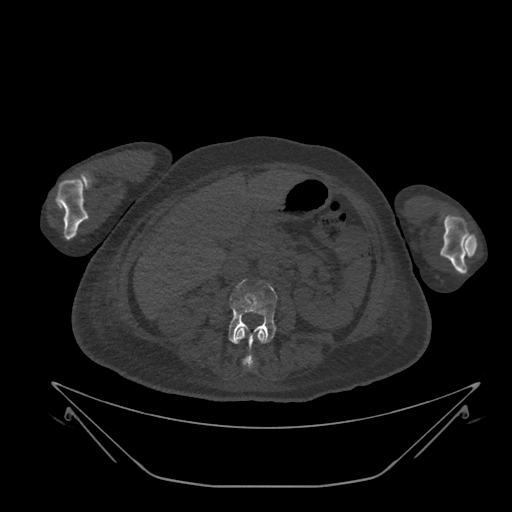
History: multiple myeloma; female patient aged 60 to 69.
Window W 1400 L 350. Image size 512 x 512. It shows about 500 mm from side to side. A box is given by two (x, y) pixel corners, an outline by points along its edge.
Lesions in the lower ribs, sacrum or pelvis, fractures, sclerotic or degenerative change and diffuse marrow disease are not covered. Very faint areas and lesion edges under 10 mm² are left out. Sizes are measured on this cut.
CT, axial slice, full field of view, conventional image; unenhanced low-dose dual-energy scan.
Lumbar spine.
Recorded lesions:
32 x 17 mm lytic lesion, seen as 3 separate areas, of which the first was measured, (246, 281)-(274, 301), (233, 293)-(242, 300) and (266, 304)-(271, 309).
Summary: one lytic lesion.